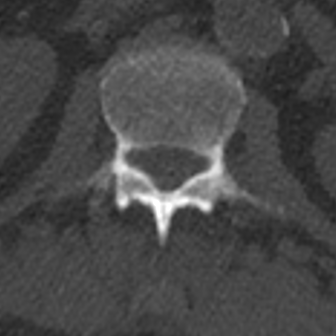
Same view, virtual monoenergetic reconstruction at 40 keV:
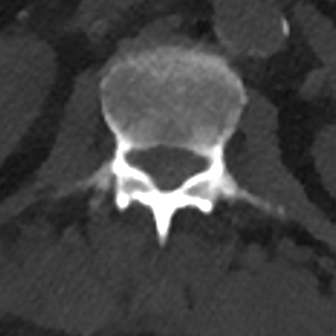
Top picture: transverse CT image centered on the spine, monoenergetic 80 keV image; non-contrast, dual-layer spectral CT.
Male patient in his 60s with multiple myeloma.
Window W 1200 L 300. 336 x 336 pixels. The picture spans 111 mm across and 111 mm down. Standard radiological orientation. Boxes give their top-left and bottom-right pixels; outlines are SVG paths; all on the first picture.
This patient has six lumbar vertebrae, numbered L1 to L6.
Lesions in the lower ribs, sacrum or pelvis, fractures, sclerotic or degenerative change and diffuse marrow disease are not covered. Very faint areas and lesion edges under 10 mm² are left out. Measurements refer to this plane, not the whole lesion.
Lumbar spine.
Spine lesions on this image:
No lytic lesion is recorded on this cut.